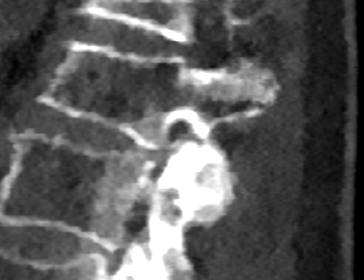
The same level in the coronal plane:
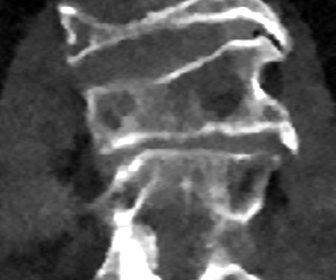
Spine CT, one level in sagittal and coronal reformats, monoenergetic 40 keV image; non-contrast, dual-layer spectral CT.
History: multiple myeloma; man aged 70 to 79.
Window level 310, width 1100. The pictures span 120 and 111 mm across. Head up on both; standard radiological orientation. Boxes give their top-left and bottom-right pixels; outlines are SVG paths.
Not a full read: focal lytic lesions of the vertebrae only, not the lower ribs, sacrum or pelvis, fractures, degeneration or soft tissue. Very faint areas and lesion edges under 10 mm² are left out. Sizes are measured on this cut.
Region: lumbar spine.
The pictures are centered on L2. Neighbors in view: L1, L3 and L4.
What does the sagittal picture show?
- Partly shown osteolytic lesion, at x1=140 y1=0 x2=175 y2=24.
- 31 x 19 mm osteolytic lesion, in 2 parts (size of the first), outline M116 62L127 63L133 69L174 63L178 69L172 84L178 102L163 111L146 99L142 103L141 118L133 120L129 111L108 117L96 108L93 101L103 97L112 86L121 84L122 76L115 77L111 72Z and x1=61 y1=72 x2=83 y2=103.
- 4 x 3 mm osteolytic lesion, at x1=87 y1=70 x2=98 y2=81.
- 36 x 20 mm osteolytic lesion, outline M61 159L105 162L100 170L103 174L83 175L82 179L87 182L70 188L85 198L78 207L84 216L44 218L41 215L9 214L12 210L24 208L27 200L43 197L29 194L24 182L48 179L52 172L60 170L63 165Z.
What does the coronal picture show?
11 x 5 mm osteolytic lesion, outline M82 23L89 27L87 44L75 53H71L70 48L79 41L77 29Z.
12 x 10 mm osteolytic lesion, at x1=97 y1=98 x2=128 y2=130.
22 x 15 mm osteolytic lesion, at x1=200 y1=55 x2=244 y2=120.
14 x 9 mm osteolytic lesion, at x1=227 y1=169 x2=255 y2=207.
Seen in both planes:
The lesion at x1=9 y1=159 x2=105 y2=218 (sagittal) is the one at x1=227 y1=169 x2=255 y2=207 (coronal): 32 mm front to back, 9 mm side to side, 20 mm tall.